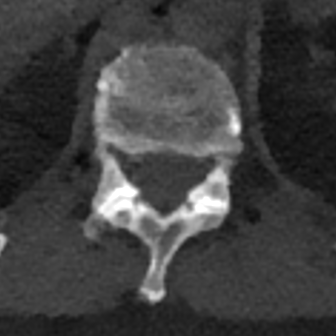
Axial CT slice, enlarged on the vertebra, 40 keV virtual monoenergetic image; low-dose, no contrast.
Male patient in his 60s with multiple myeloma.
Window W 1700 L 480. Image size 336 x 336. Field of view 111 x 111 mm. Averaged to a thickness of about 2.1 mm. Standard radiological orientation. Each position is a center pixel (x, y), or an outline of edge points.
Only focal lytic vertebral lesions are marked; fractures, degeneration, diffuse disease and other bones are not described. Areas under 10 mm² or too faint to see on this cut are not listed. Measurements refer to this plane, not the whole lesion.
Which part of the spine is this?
Region: thoracic spine.
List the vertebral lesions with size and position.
No lytic lesion is recorded on this cut.